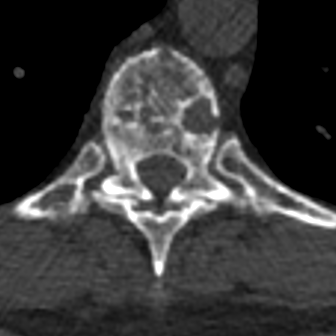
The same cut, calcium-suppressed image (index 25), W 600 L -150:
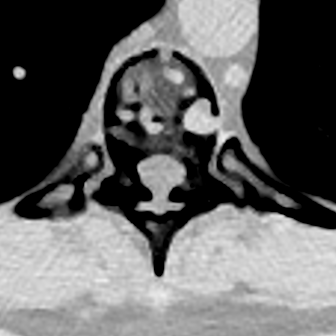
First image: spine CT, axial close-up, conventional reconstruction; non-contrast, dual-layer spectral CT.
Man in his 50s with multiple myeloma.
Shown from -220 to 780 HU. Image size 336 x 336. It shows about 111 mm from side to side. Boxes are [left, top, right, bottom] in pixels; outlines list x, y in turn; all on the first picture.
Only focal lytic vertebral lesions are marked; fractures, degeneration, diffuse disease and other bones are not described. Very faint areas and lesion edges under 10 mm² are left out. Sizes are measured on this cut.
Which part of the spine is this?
Region: thoracic spine.
Vertebra: [101, 48, 242, 203].
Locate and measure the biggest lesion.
1.3 x 1.1 cm focal lytic lesion, at [181, 99, 219, 133].
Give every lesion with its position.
0.6 x 0.3 cm focal lytic lesion, at [117, 110, 133, 118].
0.8 x 0.4 cm focal lytic lesion, at [122, 78, 136, 103].
1.0 x 0.5 cm focal lytic lesion, in 2 parts (size of the first), [140, 107, 162, 133] and [140, 75, 151, 96].
0.7 x 0.4 cm focal lytic lesion, at [164, 69, 183, 83].
1.3 x 1.1 cm focal lytic lesion, at [181, 99, 219, 133].